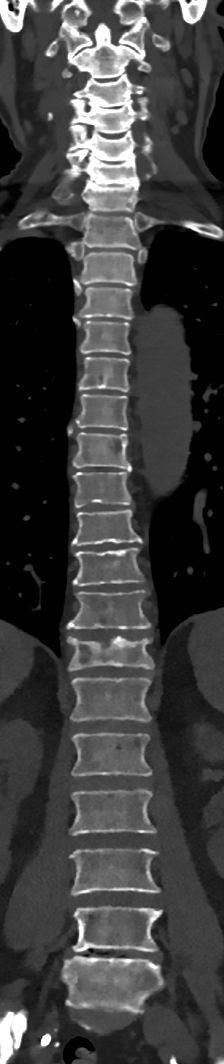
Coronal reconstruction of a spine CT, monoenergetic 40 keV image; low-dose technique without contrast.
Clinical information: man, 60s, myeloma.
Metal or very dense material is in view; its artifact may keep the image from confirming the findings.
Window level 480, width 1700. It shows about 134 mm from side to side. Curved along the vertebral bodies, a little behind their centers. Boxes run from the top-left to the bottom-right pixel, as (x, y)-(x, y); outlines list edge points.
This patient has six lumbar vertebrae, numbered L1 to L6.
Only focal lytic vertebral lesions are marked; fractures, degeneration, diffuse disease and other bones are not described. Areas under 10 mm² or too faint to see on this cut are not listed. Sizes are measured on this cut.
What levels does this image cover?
Vertebrae in view: C1 to L6.
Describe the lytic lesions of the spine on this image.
7 mm focal osteolytic lesion, in 2 parts (size of the first), (114, 406)-(121, 417) and (116, 400)-(123, 403).
7 mm focal osteolytic lesion, at (82, 452)-(90, 461).
8 mm focal osteolytic lesion, at (114, 442)-(121, 453).
6 mm focal osteolytic lesion, at (100, 617)-(106, 624).
8 mm focal osteolytic lesion, in 2 parts (size of the first), (79, 645)-(90, 653) and (79, 657)-(89, 663).
6 mm focal osteolytic lesion, at (133, 738)-(140, 746).
9 mm focal osteolytic lesion, at (86, 914)-(94, 928).